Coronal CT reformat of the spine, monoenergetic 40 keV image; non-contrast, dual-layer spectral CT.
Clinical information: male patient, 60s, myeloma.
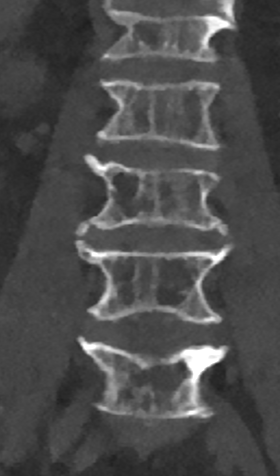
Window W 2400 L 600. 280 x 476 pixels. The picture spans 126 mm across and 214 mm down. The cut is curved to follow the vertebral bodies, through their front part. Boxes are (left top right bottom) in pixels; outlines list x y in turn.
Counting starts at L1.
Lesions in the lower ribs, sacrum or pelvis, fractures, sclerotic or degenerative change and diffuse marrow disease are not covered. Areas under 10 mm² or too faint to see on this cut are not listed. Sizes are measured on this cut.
The image shows L1 to L5.
Lesions:
17 x 13 mm osteolytic lesion, at (133 21 162 50).
7 x 4 mm osteolytic lesion, at (178 35 186 49).
22 x 10 mm osteolytic lesion, in 3 parts (size of the first), (178 89 201 138), (155 93 166 132) and (135 106 149 132).
23 x 15 mm osteolytic lesion, in 3 parts (size of the first), (113 172 153 216), (159 182 177 214) and (185 181 199 211).
23 x 18 mm osteolytic lesion, in 3 parts (size of the first), outline (163 258 167 260 183 259 187 267 194 267 197 270 196 274 192 276 192 287 181 292 184 298 177 305 159 304 156 298 160 279 159 262), (104 257 135 305) and (139 261 151 282).
27 x 18 mm osteolytic lesion, in 4 parts (size of the first), outline (178 363 185 364 188 373 171 392 168 399 170 404 157 405 153 399 154 391 150 384 137 386 130 379 132 370 138 373 155 365 173 367), (115 356 133 369), (122 387 132 398) and (141 396 149 409).